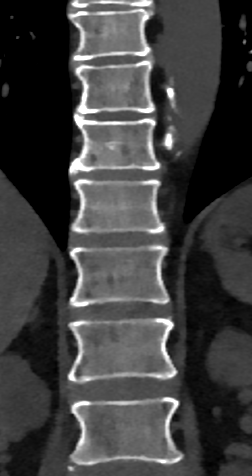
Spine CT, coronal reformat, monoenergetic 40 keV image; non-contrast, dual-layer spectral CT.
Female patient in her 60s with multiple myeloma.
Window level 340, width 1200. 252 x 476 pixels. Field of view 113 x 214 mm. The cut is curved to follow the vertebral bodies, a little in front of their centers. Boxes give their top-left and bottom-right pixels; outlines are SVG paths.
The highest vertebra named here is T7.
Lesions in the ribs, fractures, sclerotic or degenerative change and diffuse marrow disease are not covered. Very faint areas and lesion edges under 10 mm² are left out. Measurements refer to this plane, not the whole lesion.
Levels shown: T7 to L2.
Vertebrae:
T7: x1=72 y1=0 x2=150 y2=6
T8: x1=70 y1=9 x2=150 y2=60
T9: x1=76 y1=61 x2=153 y2=112
T10: x1=70 y1=117 x2=160 y2=170
T11: x1=72 y1=180 x2=164 y2=232
T12: x1=70 y1=246 x2=169 y2=305
L1: x1=70 y1=320 x2=175 y2=381
L2: x1=72 y1=399 x2=181 y2=464
Lesions:
| Label | Size on this cut | Position |
|---|---|---|
| osteolytic lesion | 0.5 x 0.3 cm | x1=122 y1=145 x2=129 y2=155 |